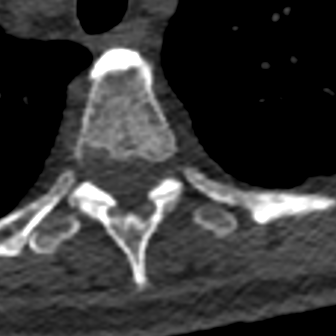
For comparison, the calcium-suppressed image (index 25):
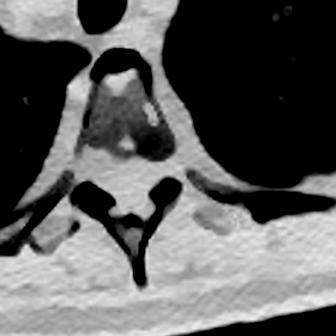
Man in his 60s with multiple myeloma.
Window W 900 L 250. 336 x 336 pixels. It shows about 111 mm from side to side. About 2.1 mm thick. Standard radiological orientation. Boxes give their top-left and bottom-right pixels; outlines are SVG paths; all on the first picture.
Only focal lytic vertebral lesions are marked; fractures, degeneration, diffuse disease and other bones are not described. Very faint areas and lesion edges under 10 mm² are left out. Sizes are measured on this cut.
Top picture: transverse CT image centered on the spine, conventional reconstruction; low-dose, no contrast.
The slice lies in the thoracic spine.
Levels in the slice: T4 and T5.
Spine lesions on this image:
11 x 7 mm focal osteolytic lesion, outline M84 144L94 150H107L111 163H84Z. 11 x 7 mm focal osteolytic lesion, outline M129 70L135 71V77L121 88L120 95H113L112 88L105 81L106 77L119 76Z. 5 x 5 mm focal osteolytic lesion, at x1=119 y1=135 x2=134 y2=149. Focal osteolytic lesion, 8 x 4 mm, at x1=143 y1=103 x2=158 y2=124.
In all, four focal osteolytic lesions on this image.